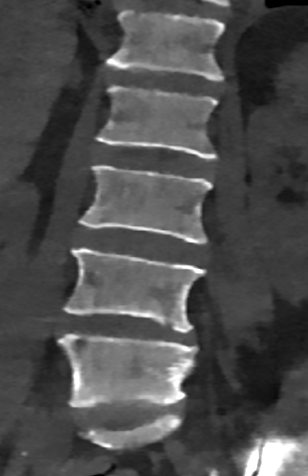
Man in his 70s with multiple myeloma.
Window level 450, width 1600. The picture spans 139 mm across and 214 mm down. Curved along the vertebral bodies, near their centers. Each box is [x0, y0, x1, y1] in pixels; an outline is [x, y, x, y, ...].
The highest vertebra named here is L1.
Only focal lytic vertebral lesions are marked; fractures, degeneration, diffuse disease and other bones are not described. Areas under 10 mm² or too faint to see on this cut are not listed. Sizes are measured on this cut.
Coronal reconstruction of a spine CT, virtual monoenergetic reconstruction at 40 keV; low-dose, no contrast.
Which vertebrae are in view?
Levels shown: L1 to L5.
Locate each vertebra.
L1: [107, 11, 223, 79]
L2: [97, 86, 216, 157]
L3: [79, 165, 212, 243]
L4: [63, 248, 205, 331]
L5: [59, 335, 197, 406]
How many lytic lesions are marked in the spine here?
Three focal osteolytic lesions.
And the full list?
- 14 x 8 mm focal osteolytic lesion, outline [183, 38, 198, 41, 201, 44, 209, 43, 210, 51, 207, 53, 190, 55, 189, 51, 183, 47].
- 9 x 6 mm focal osteolytic lesion, at [85, 270, 99, 287].
- 5 x 3 mm focal osteolytic lesion, at [76, 340, 86, 346].